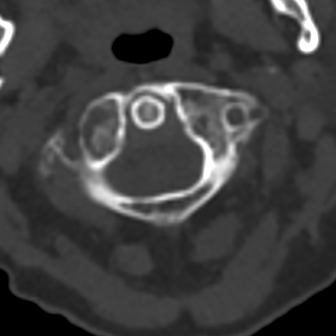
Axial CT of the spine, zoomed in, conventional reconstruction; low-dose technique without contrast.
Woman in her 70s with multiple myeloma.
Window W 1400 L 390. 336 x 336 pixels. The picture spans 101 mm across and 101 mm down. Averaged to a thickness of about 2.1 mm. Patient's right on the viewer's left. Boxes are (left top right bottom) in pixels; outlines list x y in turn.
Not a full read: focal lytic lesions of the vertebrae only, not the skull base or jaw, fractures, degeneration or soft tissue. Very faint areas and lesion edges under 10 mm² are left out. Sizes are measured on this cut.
The slice cuts parts of C1 and C2.
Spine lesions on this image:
12 x 6 mm lytic lesion, outline (94 109 110 110 111 116 92 126 87 142 83 136 83 127).
Total: one lytic lesion.